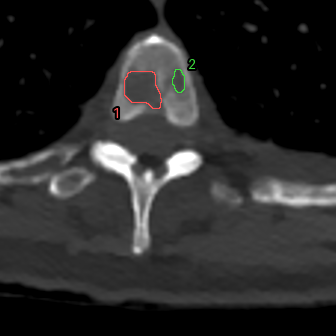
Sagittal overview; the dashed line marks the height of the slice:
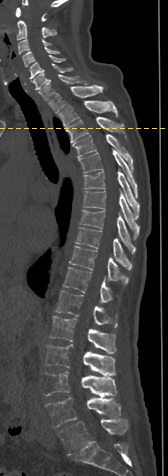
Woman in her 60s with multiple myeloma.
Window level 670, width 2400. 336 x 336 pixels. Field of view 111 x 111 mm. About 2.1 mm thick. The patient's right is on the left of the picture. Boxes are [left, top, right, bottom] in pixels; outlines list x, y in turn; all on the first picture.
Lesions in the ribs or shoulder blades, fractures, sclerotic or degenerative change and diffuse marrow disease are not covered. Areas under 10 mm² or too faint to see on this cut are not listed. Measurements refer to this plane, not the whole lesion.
Top picture: axial CT slice, enlarged on the vertebra, monoenergetic 40 keV image; unenhanced low-dose dual-energy scan.
The slice cuts parts of T3 and T4.
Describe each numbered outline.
1. Osteolytic lesion, 15 by 11 mm, at [125, 72, 160, 107].
2. Osteolytic lesion, 7 by 3 mm, at [173, 70, 183, 91].